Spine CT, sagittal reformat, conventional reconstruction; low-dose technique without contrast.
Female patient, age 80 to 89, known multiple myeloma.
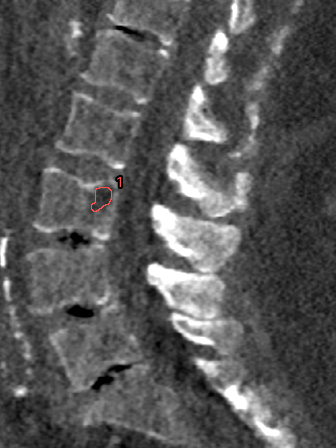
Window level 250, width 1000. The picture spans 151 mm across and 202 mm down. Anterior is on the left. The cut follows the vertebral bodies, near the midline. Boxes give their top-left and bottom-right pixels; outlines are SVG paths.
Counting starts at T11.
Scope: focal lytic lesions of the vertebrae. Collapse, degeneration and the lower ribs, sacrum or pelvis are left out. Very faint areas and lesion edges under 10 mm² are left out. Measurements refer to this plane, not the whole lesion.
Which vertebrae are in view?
Vertebrae in view: T11 to L5.
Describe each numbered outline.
1. Osteolytic lesion, 12 x 7 mm, at x1=92 y1=188 x2=110 y2=210.